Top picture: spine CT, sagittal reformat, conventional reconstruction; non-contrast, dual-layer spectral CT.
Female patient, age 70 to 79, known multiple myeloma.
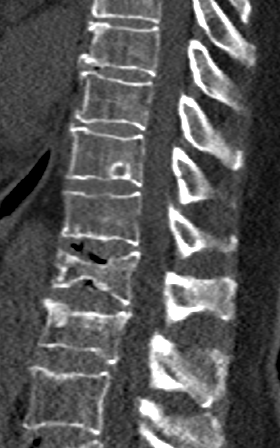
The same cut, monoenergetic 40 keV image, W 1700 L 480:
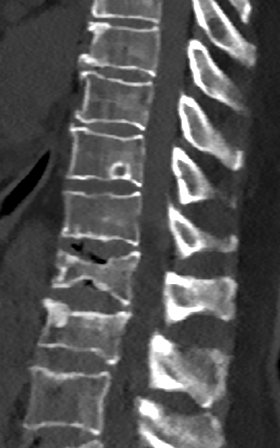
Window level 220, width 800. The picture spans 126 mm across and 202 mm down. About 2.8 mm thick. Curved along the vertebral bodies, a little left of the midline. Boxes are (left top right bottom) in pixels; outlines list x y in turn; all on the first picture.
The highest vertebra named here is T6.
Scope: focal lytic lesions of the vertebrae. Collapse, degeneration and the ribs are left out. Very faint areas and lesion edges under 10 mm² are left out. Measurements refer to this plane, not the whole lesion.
Vertebrae in view: T6 to L2.
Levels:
T6: (229 0 251 18)
T7: (93 0 255 65)
T8: (81 22 238 109)
T9: (75 72 241 169)
T10: (68 127 211 202)
T11: (62 191 234 257)
T12: (52 251 236 320)
L1: (39 300 228 407)
L2: (23 365 220 447)
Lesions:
Osteolytic lesion, 12 x 6 mm, at (89 76 106 97); attenuation near 60 HU.
Osteolytic lesion, 8 x 5 mm, at (89 102 100 117).
Osteolytic lesion, 6 x 2 mm, at (141 93 146 104).
Osteolytic lesion, 7 x 4 mm, at (50 328 59 340).